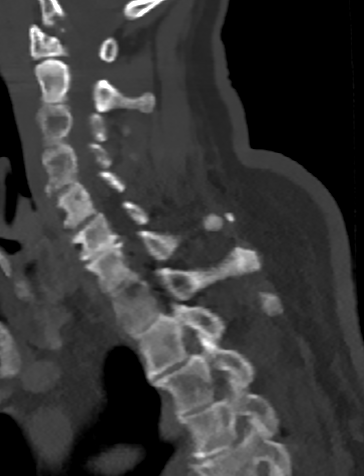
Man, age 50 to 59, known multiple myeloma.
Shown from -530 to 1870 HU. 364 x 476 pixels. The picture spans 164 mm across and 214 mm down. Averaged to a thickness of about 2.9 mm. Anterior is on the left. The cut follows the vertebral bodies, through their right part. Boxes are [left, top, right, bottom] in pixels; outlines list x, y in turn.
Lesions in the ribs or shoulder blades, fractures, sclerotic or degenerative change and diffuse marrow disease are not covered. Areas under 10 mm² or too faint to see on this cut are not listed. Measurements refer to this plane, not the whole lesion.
Spine CT, sagittal reformat, virtual monoenergetic reconstruction at 40 keV; low-dose, no contrast.
The image shows C1 to T5.
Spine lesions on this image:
- 9 x 5 mm lytic lesion, at [47, 117, 65, 127].
- 8 x 6 mm lytic lesion, at [125, 283, 139, 295].
- 9 x 5 mm lytic lesion, at [164, 334, 176, 352].
- 18 x 8 mm lytic lesion, at [172, 376, 210, 393].